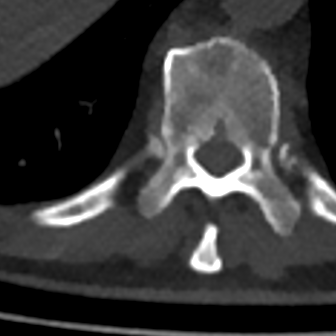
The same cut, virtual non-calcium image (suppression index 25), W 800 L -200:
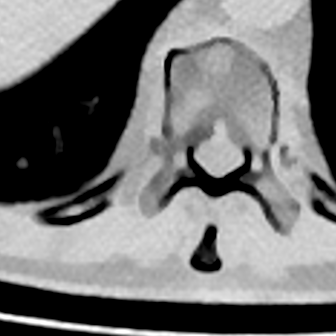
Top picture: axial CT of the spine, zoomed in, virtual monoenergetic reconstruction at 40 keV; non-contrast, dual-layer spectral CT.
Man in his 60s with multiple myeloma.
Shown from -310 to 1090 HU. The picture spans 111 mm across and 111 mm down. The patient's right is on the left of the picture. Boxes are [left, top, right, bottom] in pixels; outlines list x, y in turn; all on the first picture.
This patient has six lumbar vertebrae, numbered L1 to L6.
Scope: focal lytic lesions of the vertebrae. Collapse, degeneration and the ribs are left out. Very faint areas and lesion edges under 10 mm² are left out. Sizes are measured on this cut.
Thoracic spine.
The slice cuts parts of T10 and T11.
Recorded lesions:
No lytic lesion is recorded on this cut.